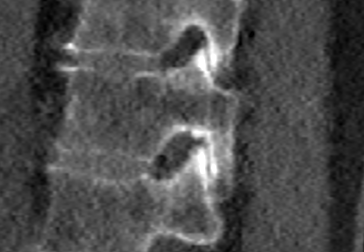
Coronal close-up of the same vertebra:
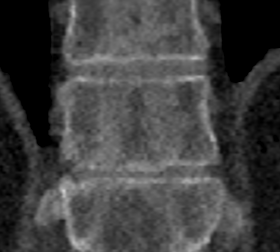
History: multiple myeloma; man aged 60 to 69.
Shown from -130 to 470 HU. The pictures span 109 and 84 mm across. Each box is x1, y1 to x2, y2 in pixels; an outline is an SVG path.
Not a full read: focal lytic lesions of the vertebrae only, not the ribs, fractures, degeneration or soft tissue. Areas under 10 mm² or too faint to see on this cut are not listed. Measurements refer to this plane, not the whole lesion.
Two enlarged CT reformats of a vertebra, sagittal then coronal, monoenergetic 120 keV image; low-dose technique without contrast.
Thoracic spine.
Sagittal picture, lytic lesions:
- Lytic lesion, 8 mm, at x1=135 y1=77 x2=152 y2=103.
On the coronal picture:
- Lytic lesion, partly visible, at x1=76 y1=0 x2=105 y2=38.
- Lytic lesion, 8 mm, at x1=176 y1=82 x2=195 y2=106.
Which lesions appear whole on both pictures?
The lesion at x1=135 y1=77 x2=152 y2=103 (sagittal) is the one at x1=176 y1=82 x2=195 y2=106 (coronal): 5 mm front to back, 6 mm side to side, 8 mm tall.